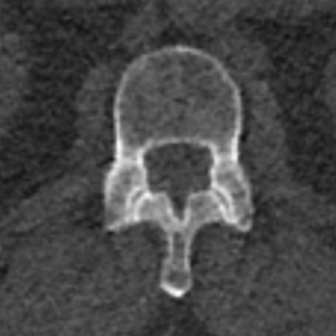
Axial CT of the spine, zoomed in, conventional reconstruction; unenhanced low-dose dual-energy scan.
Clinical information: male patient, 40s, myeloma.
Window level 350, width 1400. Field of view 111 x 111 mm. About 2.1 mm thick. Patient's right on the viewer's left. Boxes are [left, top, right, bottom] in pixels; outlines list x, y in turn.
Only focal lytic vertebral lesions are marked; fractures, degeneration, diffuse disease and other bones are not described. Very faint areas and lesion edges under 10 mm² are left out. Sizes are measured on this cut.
The slice lies in the lumbar spine.
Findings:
No lytic lesion is recorded on this cut.